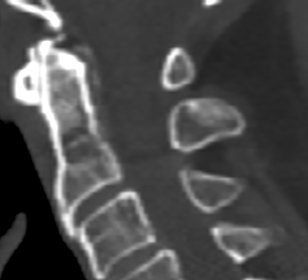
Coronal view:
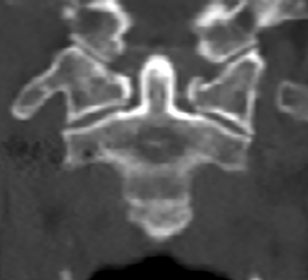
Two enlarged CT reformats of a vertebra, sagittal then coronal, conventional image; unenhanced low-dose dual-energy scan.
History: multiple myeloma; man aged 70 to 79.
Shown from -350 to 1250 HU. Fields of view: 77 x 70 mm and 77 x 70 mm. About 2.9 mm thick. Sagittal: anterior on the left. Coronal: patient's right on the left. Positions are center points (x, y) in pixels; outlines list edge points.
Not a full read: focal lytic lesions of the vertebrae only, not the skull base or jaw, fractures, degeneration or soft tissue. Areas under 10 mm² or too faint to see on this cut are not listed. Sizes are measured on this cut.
Region: cervical spine.
The pictures are centered on C2. Neighbors in view: C1, C3 and C4.
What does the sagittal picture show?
10 x 8 mm osteolytic lesion, outline (72, 127) (84, 128) (87, 132) (78, 134) (69, 146) (89, 144) (99, 154) (83, 155) (75, 162) (67, 160) (62, 136); mean about 80 HU.
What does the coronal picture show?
Osteolytic lesion, 15 x 9 mm, at center (157, 144); mean about 100 HU.
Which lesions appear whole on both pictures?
The lesion at center (80, 144) (sagittal) is the one at center (157, 144) (coronal): 9 mm front to back, 15 mm side to side, 9 mm tall.